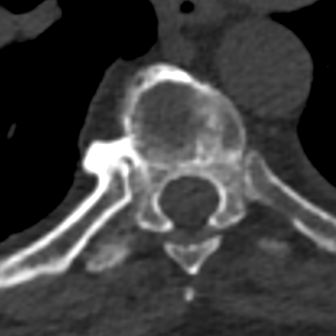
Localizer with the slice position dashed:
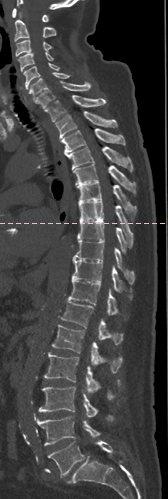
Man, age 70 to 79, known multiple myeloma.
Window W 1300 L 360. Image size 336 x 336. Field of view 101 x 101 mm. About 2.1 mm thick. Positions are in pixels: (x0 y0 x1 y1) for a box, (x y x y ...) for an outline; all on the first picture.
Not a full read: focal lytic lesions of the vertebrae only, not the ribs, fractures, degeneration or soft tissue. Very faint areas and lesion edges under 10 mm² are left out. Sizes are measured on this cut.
Top picture: axial CT slice, enlarged on the vertebra, standard (polyenergetic) image; non-contrast, dual-layer spectral CT.
The slice cuts parts of T7 and T8.
The vertebra's cross-section is at (89 66 244 270).
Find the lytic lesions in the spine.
18 x 14 mm focal osteolytic lesion, at (141 82 189 143). Focal osteolytic lesion, 8 x 4 mm, at (226 121 238 146).
Total: two focal osteolytic lesions. The largest measures 18 x 14 mm.